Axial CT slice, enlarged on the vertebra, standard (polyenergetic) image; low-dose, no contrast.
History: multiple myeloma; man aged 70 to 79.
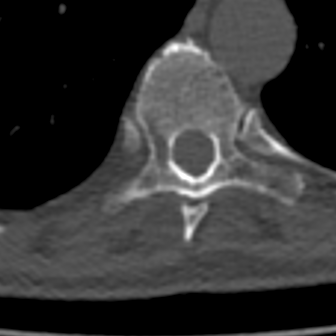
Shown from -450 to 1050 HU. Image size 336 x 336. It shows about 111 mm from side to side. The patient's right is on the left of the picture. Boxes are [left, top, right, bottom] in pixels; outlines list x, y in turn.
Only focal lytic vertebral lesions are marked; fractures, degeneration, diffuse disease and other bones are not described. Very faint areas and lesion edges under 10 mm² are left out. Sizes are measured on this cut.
Thoracic spine.
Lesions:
Lytic lesion, 16 by 4 mm, outline [150, 120, 153, 121, 156, 132, 165, 142, 164, 166, 160, 165, 154, 136, 148, 132].
In all, one lytic lesion on this image.